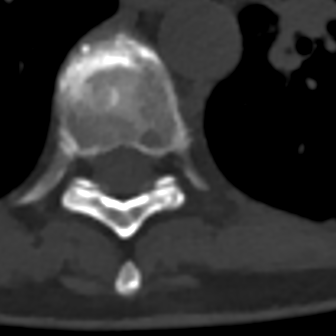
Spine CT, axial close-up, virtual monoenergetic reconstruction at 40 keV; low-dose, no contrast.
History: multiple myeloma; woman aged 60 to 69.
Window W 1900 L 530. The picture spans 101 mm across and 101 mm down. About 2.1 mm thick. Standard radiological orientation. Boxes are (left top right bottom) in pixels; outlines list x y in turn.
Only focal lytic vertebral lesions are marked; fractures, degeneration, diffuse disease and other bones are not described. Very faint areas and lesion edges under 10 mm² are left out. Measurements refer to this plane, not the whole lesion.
Thoracic spine.
The slice cuts parts of T8 and T9.
Vertebra: (57 38 185 238).
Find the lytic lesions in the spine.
7 by 5 mm focal osteolytic lesion, at (140 129 162 147).
Total: one focal osteolytic lesion.